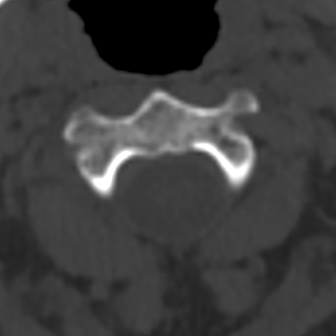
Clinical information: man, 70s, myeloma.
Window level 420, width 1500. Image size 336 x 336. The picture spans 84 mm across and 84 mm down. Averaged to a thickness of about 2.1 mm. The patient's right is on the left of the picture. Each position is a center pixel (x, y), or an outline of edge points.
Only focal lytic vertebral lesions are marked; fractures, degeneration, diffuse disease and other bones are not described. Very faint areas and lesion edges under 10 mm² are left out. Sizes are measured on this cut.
Axial CT of the spine, zoomed in, conventional image; low-dose, no contrast.
Level: C2.
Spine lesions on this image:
No lytic lesion was outlined on this cut.